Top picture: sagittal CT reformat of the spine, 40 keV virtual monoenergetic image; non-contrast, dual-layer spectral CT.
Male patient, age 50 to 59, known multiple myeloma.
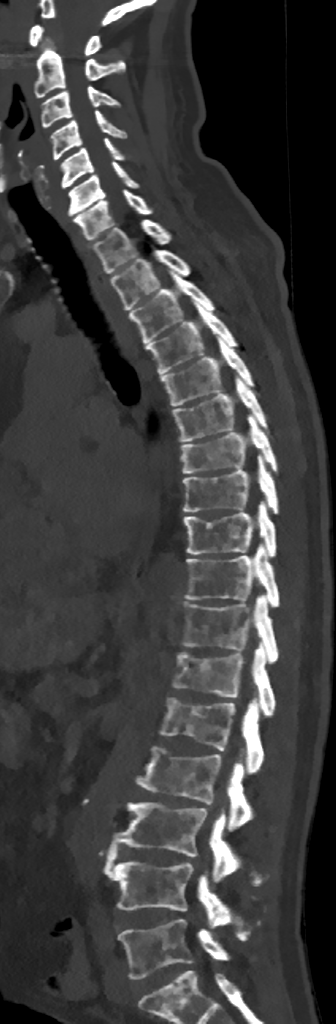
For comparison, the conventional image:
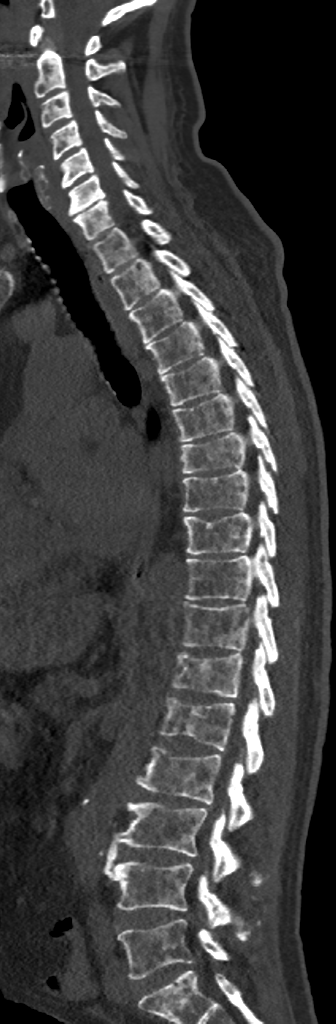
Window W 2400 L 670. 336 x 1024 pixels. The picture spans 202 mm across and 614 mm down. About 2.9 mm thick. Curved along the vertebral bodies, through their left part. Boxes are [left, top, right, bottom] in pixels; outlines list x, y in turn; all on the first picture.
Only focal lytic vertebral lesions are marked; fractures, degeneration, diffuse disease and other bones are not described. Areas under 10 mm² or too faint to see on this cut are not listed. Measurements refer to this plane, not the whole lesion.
Vertebrae in view: C1 to L5.
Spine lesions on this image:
- 6 x 4 mm osteolytic lesion, at [38, 84, 45, 92].
- 7 x 4 mm osteolytic lesion, at [43, 63, 50, 73].
- 6 x 4 mm osteolytic lesion, at [55, 99, 62, 107].
- 7 x 3 mm osteolytic lesion, at [57, 142, 66, 152].
- 9 x 4 mm osteolytic lesion, at [112, 238, 121, 249].
- 12 x 9 mm osteolytic lesion, in 3 parts (size of the first), [116, 277, 134, 291], [125, 294, 131, 302] and [138, 292, 144, 297].
- 20 x 14 mm osteolytic lesion, outline [155, 307, 161, 307, 163, 309, 163, 313, 170, 319, 170, 321, 165, 322, 157, 330, 154, 330, 154, 328, 150, 326, 148, 328, 150, 336, 147, 336, 147, 332, 143, 323, 148, 323, 151, 321, 153, 316, 149, 310].
- 16 x 13 mm osteolytic lesion, at [161, 339, 186, 363].
- 21 x 15 mm osteolytic lesion, outline [185, 372, 191, 372, 189, 375, 192, 378, 197, 379, 205, 377, 205, 381, 200, 381, 197, 379, 189, 380, 188, 384, 192, 388, 195, 388, 196, 393, 189, 392, 186, 397, 183, 397, 178, 390, 174, 390, 176, 388, 174, 377, 183, 375].
- 11 x 5 mm osteolytic lesion, at [182, 422, 193, 435].
- 15 x 7 mm osteolytic lesion, in 3 parts (size of the first), [213, 403, 225, 425], [193, 410, 204, 416] and [200, 421, 205, 425].
- 11 x 8 mm osteolytic lesion, at [193, 451, 207, 467].
- 10 x 4 mm osteolytic lesion, at [223, 453, 237, 463].
- 22 x 15 mm osteolytic lesion, outline [196, 481, 199, 481, 199, 488, 206, 496, 211, 496, 214, 493, 211, 486, 220, 487, 217, 490, 217, 494, 219, 496, 217, 498, 205, 499, 203, 501, 204, 504, 191, 507, 189, 504, 189, 493, 197, 491, 197, 487, 195, 484].
- 23 x 16 mm osteolytic lesion, in 2 parts (size of the first), outline [199, 523, 204, 525, 204, 528, 207, 530, 210, 530, 218, 524, 225, 523, 225, 532, 227, 536, 226, 541, 219, 538, 218, 532, 208, 531, 204, 533, 204, 540, 207, 541, 210, 535, 212, 535, 214, 538, 212, 544, 202, 549, 197, 549, 195, 540, 192, 537, 194, 533, 197, 531] and [234, 521, 246, 534].
- 31 x 19 mm osteolytic lesion, outline [224, 563, 235, 563, 237, 568, 234, 571, 237, 574, 243, 574, 224, 578, 225, 580, 235, 581, 231, 593, 230, 589, 226, 588, 222, 594, 214, 589, 213, 594, 197, 595, 195, 593, 195, 584, 197, 582, 201, 582, 205, 585, 213, 583, 215, 578, 210, 573, 211, 571, 215, 570, 216, 564, 222, 565].
- 15 x 11 mm osteolytic lesion, in 3 parts (size of the first), [210, 612, 231, 633], [191, 610, 206, 631] and [237, 618, 243, 625].
- 10 x 8 mm osteolytic lesion, in 3 parts (size of the first), [211, 661, 225, 675], [189, 663, 197, 675] and [181, 676, 190, 682].
- 17 x 10 mm osteolytic lesion, in 2 parts (size of the first), [203, 709, 226, 726] and [177, 708, 191, 717].
- 10 x 5 mm osteolytic lesion, at [205, 734, 221, 741].
- 17 x 7 mm osteolytic lesion, in 2 parts (size of the first), [153, 755, 170, 780] and [190, 765, 209, 784].
- 38 x 22 mm osteolytic lesion, outline [154, 809, 157, 809, 165, 816, 175, 815, 180, 820, 193, 824, 188, 827, 188, 831, 180, 835, 179, 839, 165, 839, 159, 845, 140, 843, 132, 836, 138, 830, 139, 823, 149, 822, 147, 817].
- 21 x 14 mm osteolytic lesion, outline [163, 871, 169, 871, 164, 877, 168, 882, 173, 883, 177, 890, 166, 888, 164, 891, 159, 891, 162, 887, 159, 881, 155, 881, 154, 882, 156, 883, 154, 887, 156, 889, 156, 892, 153, 895, 147, 896, 144, 882, 148, 879, 158, 879, 159, 875].
- 7 x 5 mm osteolytic lesion, at [129, 932, 138, 941].
- 4 x 3 mm osteolytic lesion, at [134, 968, 139, 973].
- 34 x 22 mm osteolytic lesion, outline [174, 924, 180, 924, 179, 926, 183, 928, 183, 933, 180, 933, 177, 936, 180, 939, 180, 948, 186, 952, 189, 958, 173, 957, 170, 954, 165, 953, 162, 960, 158, 960, 156, 958, 153, 959, 155, 962, 154, 967, 146, 968, 147, 957, 154, 942, 161, 942, 162, 951, 166, 951, 167, 948, 176, 948, 178, 943, 170, 942, 168, 931, 168, 929].